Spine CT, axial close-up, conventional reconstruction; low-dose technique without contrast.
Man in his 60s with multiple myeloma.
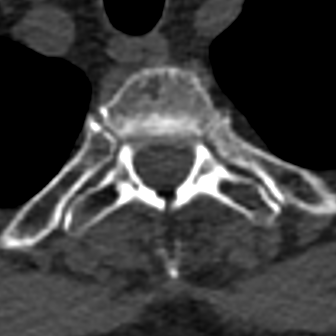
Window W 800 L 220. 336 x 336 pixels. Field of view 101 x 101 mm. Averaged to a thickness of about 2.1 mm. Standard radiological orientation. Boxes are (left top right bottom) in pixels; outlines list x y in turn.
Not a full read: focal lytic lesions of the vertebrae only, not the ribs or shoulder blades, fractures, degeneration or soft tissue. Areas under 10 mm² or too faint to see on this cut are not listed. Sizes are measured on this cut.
Region: thoracic spine.
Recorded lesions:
Osteolytic lesion, 7 x 5 mm, at (143 76 160 98).
Summary: one osteolytic lesion.